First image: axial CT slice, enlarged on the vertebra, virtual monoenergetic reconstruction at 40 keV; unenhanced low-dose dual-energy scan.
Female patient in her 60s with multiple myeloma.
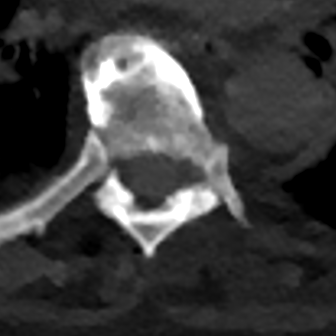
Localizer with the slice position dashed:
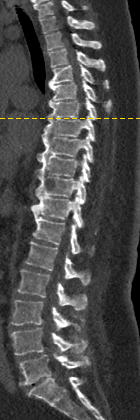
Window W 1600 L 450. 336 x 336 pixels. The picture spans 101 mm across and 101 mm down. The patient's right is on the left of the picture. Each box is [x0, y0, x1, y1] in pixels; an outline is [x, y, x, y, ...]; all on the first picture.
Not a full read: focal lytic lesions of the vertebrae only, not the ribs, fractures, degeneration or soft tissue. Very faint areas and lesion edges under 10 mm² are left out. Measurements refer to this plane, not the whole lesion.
Levels in the slice: T6 and T7.
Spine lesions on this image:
No focal lytic lesion is marked on this image.